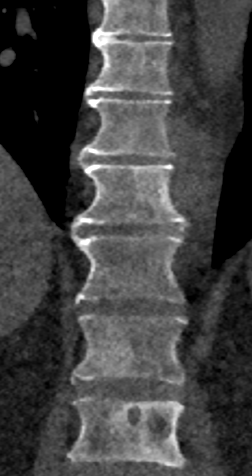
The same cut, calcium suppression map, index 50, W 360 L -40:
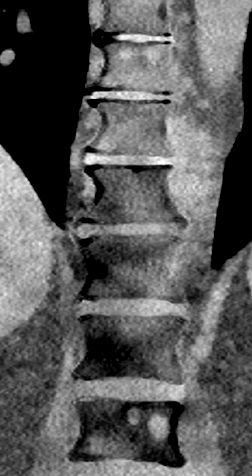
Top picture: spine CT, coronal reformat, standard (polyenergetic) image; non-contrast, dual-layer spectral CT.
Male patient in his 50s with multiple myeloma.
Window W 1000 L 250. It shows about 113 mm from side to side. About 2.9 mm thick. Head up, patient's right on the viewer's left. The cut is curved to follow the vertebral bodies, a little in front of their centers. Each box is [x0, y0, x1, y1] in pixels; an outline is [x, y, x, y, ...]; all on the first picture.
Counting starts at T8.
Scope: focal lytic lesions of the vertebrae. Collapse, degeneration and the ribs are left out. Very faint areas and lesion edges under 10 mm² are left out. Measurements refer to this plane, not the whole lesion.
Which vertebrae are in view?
Levels shown: T8 to L2.
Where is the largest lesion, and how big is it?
14 mm focal osteolytic lesion, outline [95, 426, 98, 426, 98, 436, 105, 439, 105, 447, 109, 449, 109, 452, 102, 452, 100, 450, 97, 452, 90, 452, 91, 442, 89, 438, 91, 436, 97, 436, 93, 430].
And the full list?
- 8 mm focal osteolytic lesion, in 2 parts (size of the first), [119, 48, 134, 58] and [146, 50, 157, 61].
- 14 mm focal osteolytic lesion, outline [95, 426, 98, 426, 98, 436, 105, 439, 105, 447, 109, 449, 109, 452, 102, 452, 100, 450, 97, 452, 90, 452, 91, 442, 89, 438, 91, 436, 97, 436, 93, 430].
- 9 mm focal osteolytic lesion, at [128, 406, 140, 424].
- 12 mm focal osteolytic lesion, at [147, 414, 166, 439].